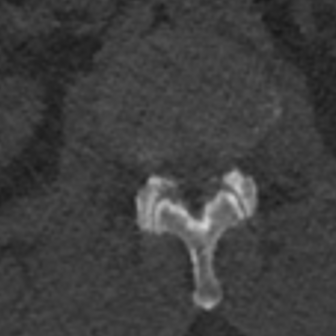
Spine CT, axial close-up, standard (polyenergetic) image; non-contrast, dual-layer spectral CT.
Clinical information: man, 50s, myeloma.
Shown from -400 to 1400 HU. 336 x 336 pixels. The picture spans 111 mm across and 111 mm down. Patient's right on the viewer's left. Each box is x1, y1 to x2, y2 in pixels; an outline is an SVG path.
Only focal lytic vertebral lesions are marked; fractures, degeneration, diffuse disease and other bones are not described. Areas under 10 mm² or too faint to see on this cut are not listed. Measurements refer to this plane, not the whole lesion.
The slice lies in the lumbar spine.
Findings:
No lytic lesion is recorded on this cut.